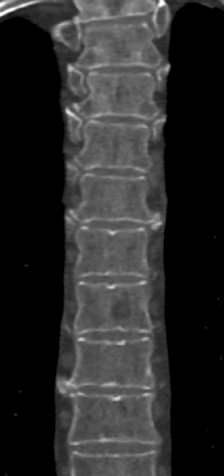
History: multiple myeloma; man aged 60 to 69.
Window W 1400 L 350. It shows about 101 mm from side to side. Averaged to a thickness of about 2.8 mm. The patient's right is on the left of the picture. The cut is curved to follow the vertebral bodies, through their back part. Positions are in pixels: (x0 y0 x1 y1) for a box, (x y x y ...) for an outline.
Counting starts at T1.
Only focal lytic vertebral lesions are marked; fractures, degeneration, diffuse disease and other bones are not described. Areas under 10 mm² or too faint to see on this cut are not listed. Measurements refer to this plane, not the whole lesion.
Coronal CT reformat of the spine, conventional image; low-dose, no contrast.
Levels shown: T1 to T10.
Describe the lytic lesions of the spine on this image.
Osteolytic lesion, partly shown, at (109 0 119 13). 5 x 3 mm osteolytic lesion, at (83 102 90 112). Osteolytic lesion, 10 x 5 mm, at (81 286 94 307). 14 x 9 mm osteolytic lesion, at (110 292 132 320); mean about 20 HU. Partly shown osteolytic lesion, at (75 457 94 475); mean about 30 HU.
Total: five osteolytic lesions.